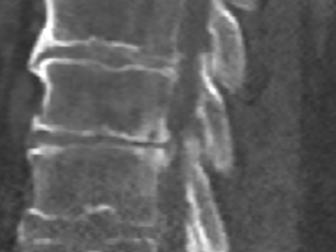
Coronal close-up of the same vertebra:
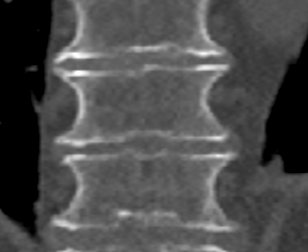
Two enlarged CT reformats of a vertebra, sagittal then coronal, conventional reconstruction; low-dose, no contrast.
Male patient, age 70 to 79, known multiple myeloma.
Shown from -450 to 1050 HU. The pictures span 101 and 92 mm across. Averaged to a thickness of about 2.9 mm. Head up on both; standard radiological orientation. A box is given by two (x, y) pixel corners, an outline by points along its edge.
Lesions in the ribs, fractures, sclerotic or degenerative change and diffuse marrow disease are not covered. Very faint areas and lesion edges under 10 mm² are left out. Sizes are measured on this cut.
The pictures show the thoracic spine.
The pictures are centered on T10. Neighbors in view: T9, T11 and T12.
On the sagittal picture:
- 1.9 x 1.3 cm focal lytic lesion, outline (69, 69) (78, 69) (92, 76) (109, 74) (117, 78) (117, 88) (101, 102) (110, 107) (113, 113) (111, 117) (99, 117) (99, 103) (88, 90) (74, 92) (63, 86) (63, 76).
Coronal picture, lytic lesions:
1.5 x 1.3 cm focal lytic lesion, at (96, 80)-(140, 125).
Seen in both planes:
Sagittal (63, 69)-(117, 119) matches coronal (96, 80)-(140, 125); AP 16 mm, transverse 13 mm, craniocaudal 15 mm.